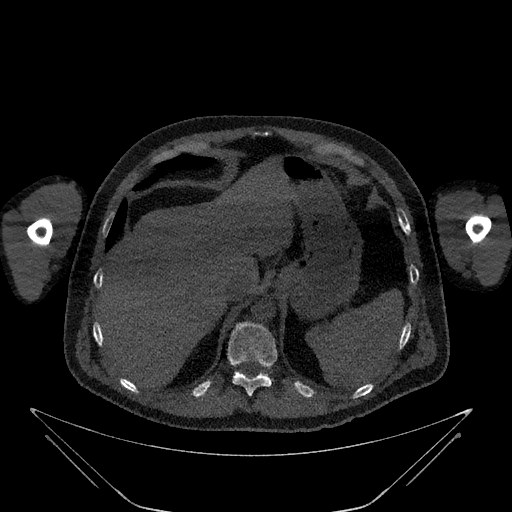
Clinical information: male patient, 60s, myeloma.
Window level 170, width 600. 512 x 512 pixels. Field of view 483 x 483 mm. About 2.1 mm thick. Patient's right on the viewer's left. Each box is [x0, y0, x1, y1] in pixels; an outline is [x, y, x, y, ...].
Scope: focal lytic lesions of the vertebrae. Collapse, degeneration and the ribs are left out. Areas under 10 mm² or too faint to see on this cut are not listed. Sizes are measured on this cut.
Axial CT slice of the trunk, virtual monoenergetic reconstruction at 80 keV; low-dose, no contrast.
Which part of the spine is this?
Thoracic spine.
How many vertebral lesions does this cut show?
No focal lytic lesion is marked on this image.